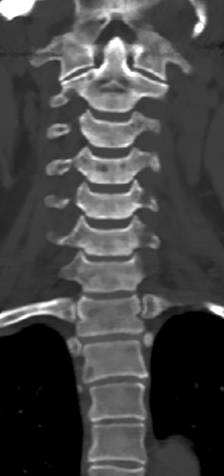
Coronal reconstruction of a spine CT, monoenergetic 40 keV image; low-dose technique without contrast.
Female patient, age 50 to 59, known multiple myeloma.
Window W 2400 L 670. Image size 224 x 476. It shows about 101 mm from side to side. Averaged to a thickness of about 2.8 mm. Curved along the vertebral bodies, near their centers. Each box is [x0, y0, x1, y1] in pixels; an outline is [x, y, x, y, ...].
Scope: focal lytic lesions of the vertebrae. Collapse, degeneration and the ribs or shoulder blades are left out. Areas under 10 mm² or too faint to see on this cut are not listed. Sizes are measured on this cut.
The image shows C1 to T5.
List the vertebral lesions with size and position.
| Label | Size on this cut | Position |
|---|---|---|
| osteolytic lesion | 6 x 2 mm | [96, 79, 109, 86] |
| osteolytic lesion | 11 x 2 mm | [100, 87, 123, 92] |
| osteolytic lesion | 4 x 3 mm | [119, 79, 128, 86] |
| osteolytic lesion | 6 x 3 mm | [80, 274, 93, 280] |
| osteolytic lesion | 4 x 3 mm | [86, 367, 93, 375] |